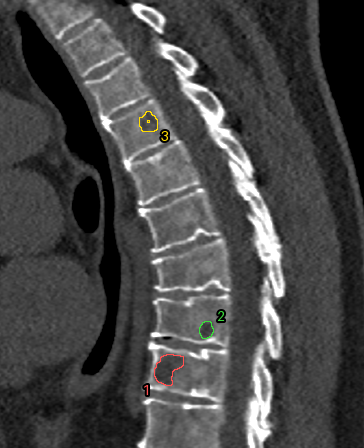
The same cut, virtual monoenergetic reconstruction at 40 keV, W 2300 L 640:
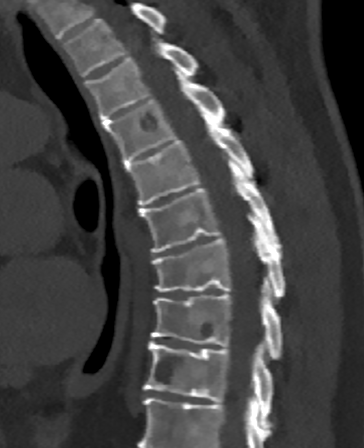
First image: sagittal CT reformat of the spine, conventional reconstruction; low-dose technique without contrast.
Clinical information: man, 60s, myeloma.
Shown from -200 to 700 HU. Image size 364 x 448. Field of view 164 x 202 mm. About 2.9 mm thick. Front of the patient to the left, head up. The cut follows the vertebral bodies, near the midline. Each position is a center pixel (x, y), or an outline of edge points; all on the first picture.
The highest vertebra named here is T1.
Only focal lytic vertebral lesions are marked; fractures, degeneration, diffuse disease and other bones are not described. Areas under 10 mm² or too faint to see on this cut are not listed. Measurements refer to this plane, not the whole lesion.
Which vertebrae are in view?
The image shows T1 to T10.
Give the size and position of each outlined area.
1. 15 x 10 mm osteolytic lesion, at center (168, 369); about 20 HU inside.
2. 8 x 6 mm osteolytic lesion, at center (206, 329).
3. 9 x 8 mm osteolytic lesion, at center (148, 121); about 70 HU inside.